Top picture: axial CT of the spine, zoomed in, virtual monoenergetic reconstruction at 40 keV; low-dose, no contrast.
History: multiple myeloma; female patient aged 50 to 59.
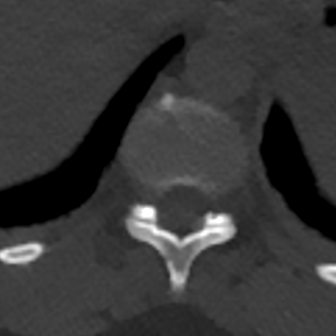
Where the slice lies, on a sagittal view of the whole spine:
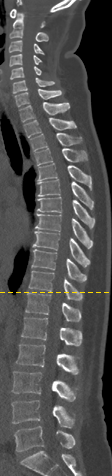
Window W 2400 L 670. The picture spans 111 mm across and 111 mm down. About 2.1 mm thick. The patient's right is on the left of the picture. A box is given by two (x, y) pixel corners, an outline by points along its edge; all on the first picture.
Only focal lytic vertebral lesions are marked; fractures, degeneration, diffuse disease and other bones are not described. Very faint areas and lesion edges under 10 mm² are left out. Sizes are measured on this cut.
Levels in the slice: T11 and T12.
T11 lies at (126, 219)-(233, 288).
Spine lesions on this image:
No lytic lesion is recorded on this cut.